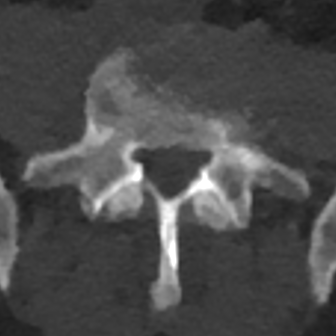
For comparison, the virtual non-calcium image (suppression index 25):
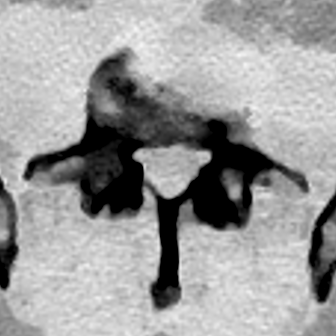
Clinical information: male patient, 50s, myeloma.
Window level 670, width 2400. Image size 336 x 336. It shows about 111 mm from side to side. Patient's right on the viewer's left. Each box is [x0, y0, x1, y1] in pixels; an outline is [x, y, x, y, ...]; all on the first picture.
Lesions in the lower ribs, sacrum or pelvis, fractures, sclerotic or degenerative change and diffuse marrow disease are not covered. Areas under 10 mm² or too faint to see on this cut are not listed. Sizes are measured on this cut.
Top picture: axial CT of the spine, zoomed in, virtual monoenergetic reconstruction at 40 keV; unenhanced low-dose dual-energy scan.
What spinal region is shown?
Lumbar spine.
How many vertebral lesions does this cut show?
No lytic lesion is recorded on this cut.